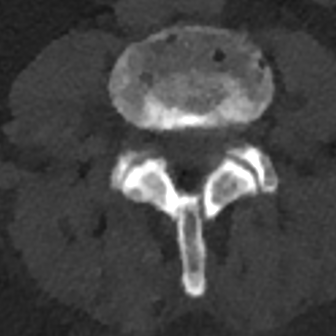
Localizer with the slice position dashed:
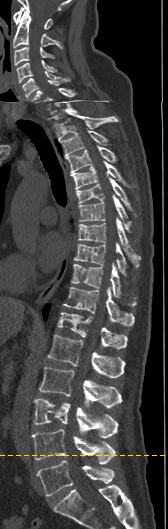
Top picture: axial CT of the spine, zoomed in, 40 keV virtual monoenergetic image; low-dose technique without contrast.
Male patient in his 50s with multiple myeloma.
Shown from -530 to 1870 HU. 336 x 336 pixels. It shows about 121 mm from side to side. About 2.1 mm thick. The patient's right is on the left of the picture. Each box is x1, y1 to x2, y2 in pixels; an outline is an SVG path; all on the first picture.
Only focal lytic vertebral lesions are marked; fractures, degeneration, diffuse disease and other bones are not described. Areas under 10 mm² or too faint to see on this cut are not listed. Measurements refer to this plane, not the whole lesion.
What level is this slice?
Levels in the slice: L4 and L5.
The vertebra's cross-section is at x1=108 y1=24 x2=274 y2=296.
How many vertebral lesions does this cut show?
Two focal osteolytic lesions.
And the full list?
Focal osteolytic lesion, 5 mm, at x1=139 y1=72 x2=152 y2=85.
Focal osteolytic lesion, 5 mm, at x1=213 y1=49 x2=225 y2=60.